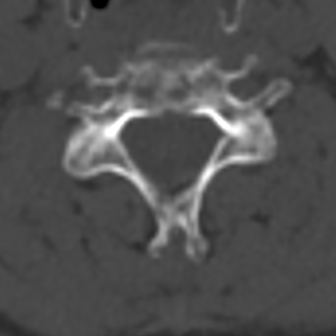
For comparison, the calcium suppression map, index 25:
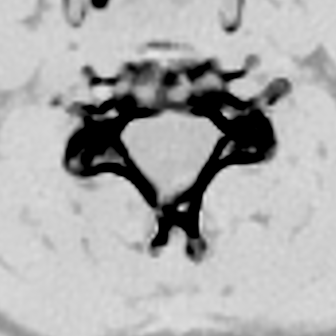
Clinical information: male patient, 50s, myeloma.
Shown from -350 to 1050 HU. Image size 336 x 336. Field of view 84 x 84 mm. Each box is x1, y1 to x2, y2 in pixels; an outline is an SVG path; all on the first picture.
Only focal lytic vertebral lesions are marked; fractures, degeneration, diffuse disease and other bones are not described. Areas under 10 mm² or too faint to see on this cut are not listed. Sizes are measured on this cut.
First image: axial CT of the spine, zoomed in, conventional image; low-dose technique without contrast.
Cervical spine.
The vertebra's cross-section is at x1=50 y1=59 x2=291 y2=256.
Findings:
Focal lytic lesion, 0.5 x 0.3 cm, at x1=171 y1=78 x2=189 y2=97.
In all, one focal lytic lesion on this image.